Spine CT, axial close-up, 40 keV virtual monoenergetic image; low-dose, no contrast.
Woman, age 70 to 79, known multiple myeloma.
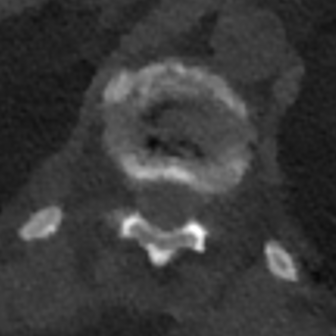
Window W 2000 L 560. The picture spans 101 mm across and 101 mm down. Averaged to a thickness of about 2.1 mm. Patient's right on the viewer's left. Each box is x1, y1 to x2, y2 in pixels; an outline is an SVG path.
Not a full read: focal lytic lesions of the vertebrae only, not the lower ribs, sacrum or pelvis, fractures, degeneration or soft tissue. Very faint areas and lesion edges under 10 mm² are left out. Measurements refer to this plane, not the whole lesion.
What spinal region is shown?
Thoracic and lumbar spine.
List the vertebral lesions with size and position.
No lytic lesion is recorded on this cut.